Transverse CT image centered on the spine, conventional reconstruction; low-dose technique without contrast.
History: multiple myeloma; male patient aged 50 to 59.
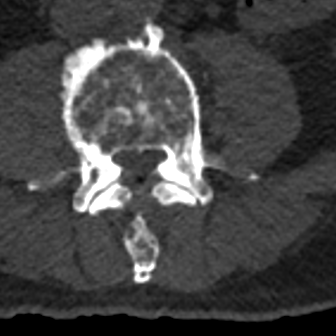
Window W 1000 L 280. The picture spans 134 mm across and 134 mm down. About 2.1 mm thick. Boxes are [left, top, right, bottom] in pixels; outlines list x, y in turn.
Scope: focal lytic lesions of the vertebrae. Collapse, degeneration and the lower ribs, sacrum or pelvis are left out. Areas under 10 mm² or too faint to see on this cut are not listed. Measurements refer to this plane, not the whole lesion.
The slice lies in the lumbar spine.
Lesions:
| Finding | Size | Location |
|---|---|---|
| focal lytic lesion | 25 x 14 mm, mean about 60 HU | in 4 parts (size of the first), outline [88, 79, 97, 81, 104, 90, 107, 90, 111, 84, 117, 81, 121, 81, 122, 86, 113, 104, 108, 104, 105, 100, 101, 103, 103, 106, 103, 117, 93, 127, 82, 128, 78, 125, 78, 112, 87, 108, 93, 109, 94, 99, 97, 95, 97, 92, 92, 90, 77, 105, 75, 104, 75, 99, 85, 91, 85, 84], outline [134, 114, 143, 115, 141, 134, 131, 144, 126, 144, 121, 139, 107, 151, 104, 151, 99, 139, 108, 132, 109, 120, 116, 120, 123, 126, 130, 126], outline [181, 81, 183, 81, 188, 91, 187, 109, 191, 113, 193, 120, 186, 125, 186, 134, 183, 137, 174, 137, 166, 127, 163, 115, 159, 111, 152, 113, 149, 110, 149, 106, 153, 102, 158, 102, 167, 108, 175, 121, 185, 119, 187, 113, 182, 109, 182, 96, 178, 91] and [99, 52, 133, 78] |
| focal lytic lesion | 9 x 7 mm, mean about 40 HU | [139, 62, 157, 80] |